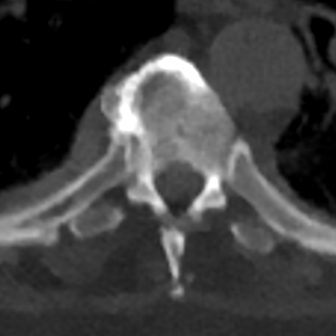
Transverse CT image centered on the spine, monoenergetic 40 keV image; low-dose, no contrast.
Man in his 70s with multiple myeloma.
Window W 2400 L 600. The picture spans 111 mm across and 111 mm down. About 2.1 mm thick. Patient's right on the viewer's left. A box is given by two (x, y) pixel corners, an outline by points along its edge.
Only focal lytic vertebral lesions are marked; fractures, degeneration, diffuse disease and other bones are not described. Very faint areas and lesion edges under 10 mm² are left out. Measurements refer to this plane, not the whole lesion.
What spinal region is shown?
Region: thoracic spine.
Levels in the slice: T6 and T7.
T7 lies at (69, 55)-(275, 251).
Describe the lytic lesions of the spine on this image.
No focal lytic lesion is marked on this image.